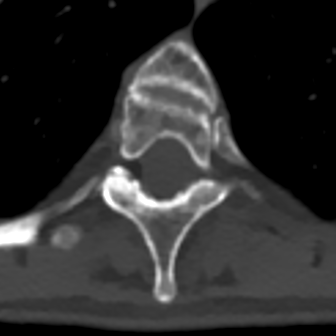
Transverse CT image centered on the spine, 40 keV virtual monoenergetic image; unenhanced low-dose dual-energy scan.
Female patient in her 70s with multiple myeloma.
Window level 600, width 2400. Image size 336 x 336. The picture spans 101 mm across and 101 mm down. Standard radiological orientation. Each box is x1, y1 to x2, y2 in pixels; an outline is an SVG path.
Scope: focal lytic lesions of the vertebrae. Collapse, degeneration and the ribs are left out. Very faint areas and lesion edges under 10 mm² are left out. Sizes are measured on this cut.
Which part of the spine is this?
Region: thoracic spine.
The slice cuts parts of T3, T4 and T5.
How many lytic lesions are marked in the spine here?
One osteolytic lesion.
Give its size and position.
- 0.4 x 0.3 cm osteolytic lesion, at x1=172 y1=54 x2=184 y2=64.